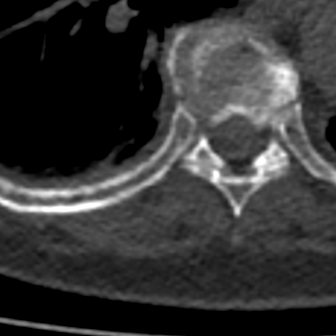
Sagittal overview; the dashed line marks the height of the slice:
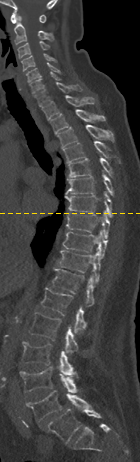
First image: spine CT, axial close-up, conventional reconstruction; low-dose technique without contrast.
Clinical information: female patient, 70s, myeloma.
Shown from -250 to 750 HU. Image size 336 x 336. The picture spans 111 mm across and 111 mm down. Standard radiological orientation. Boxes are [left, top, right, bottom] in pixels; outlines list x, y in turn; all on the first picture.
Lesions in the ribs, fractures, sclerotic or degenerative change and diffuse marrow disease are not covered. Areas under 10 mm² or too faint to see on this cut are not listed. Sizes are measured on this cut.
Levels in the slice: T7 and T8.
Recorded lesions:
No focal lytic lesion is marked on this image.